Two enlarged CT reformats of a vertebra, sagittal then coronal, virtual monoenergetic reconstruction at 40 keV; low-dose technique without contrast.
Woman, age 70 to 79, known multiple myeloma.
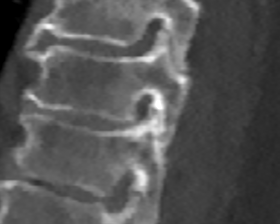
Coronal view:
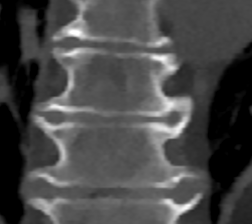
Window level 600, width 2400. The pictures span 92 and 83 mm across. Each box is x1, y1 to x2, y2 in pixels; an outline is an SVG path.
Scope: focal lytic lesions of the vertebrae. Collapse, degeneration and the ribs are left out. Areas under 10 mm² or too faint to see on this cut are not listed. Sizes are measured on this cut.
Thoracic spine.
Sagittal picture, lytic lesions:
25 x 9 mm focal lytic lesion, outline M77 64L115 66L118 70V77L104 88L91 86L80 90H45L46 80L51 71H60V80L64 82L67 79L65 72L67 68Z. 7 x 5 mm focal lytic lesion, at x1=42 y1=126 x2=57 y2=146.
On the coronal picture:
Focal lytic lesion, 16 x 9 mm, outline M92 66H121L125 73V91L107 92L105 90L111 89L114 84L110 80L101 79L91 84L89 91L81 92L80 90L90 79L87 73Z.
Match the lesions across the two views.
Sagittal x1=45 y1=64 x2=118 y2=90 matches coronal x1=80 y1=66 x2=125 y2=92; AP 24 mm, transverse 15 mm, craniocaudal 9 mm.